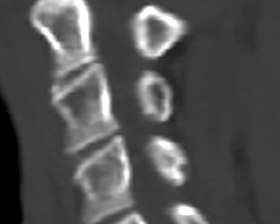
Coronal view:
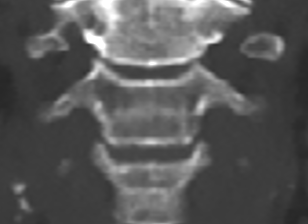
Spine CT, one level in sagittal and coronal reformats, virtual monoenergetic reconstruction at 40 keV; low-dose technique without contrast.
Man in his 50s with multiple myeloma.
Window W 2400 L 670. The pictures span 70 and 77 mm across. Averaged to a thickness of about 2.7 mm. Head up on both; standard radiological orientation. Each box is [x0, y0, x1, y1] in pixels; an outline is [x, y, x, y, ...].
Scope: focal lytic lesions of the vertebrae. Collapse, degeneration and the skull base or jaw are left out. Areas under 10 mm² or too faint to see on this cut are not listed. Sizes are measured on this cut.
Cervical spine.
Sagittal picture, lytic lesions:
Focal osteolytic lesion, 7 mm, at [65, 90, 84, 118].
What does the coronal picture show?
- Focal osteolytic lesion, 10 mm, at [94, 82, 130, 112].
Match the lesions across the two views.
The lesion at [65, 90, 84, 118] (sagittal) is the one at [94, 82, 130, 112] (coronal): 5 mm front to back, 9 mm side to side, 8 mm tall.